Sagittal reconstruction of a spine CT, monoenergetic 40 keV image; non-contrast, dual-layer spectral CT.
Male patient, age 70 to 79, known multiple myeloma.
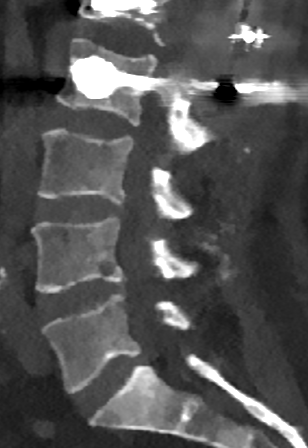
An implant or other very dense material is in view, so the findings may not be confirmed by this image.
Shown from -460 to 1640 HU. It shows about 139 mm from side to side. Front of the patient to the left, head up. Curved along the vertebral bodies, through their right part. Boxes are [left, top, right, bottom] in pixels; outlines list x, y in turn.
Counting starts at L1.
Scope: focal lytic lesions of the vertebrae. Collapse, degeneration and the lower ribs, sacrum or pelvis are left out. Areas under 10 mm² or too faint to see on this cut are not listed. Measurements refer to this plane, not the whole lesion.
Levels shown: L1 to L5.
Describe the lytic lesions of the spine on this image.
No lytic lesion was outlined on this cut.